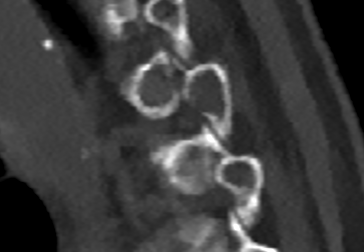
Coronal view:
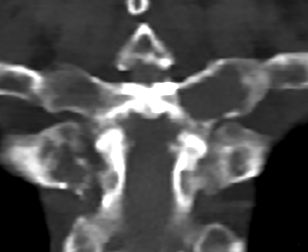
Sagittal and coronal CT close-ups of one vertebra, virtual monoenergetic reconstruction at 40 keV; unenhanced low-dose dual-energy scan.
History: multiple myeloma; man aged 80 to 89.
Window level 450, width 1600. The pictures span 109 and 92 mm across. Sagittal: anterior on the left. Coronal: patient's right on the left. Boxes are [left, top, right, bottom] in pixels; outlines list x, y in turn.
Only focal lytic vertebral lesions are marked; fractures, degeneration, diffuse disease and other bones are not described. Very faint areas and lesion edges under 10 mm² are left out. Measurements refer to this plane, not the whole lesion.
Region: thoracic spine.
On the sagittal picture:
Focal osteolytic lesion, 1.4 x 0.9 cm, at [192, 70, 224, 114].
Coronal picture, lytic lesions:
Focal osteolytic lesion, 2.0 x 1.2 cm, at [178, 69, 245, 118].
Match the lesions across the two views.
The lesion at [192, 70, 224, 114] (sagittal) is the one at [178, 69, 245, 118] (coronal): 10 mm front to back, 20 mm side to side, 15 mm tall.